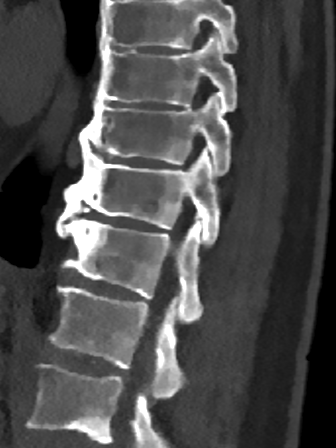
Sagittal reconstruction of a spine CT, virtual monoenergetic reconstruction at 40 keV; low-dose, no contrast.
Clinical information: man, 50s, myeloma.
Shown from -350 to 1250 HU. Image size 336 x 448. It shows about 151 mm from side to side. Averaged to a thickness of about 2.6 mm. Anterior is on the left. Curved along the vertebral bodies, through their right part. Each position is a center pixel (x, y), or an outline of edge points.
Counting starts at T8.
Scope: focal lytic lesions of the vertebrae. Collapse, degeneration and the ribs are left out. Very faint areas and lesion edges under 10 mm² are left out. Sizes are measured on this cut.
Vertebrae in view: T8 to L2.
Findings:
Lytic lesion, 19 x 15 mm, at center (129, 23). 15 x 8 mm lytic lesion, at center (120, 73).
Total: two lytic lesions. Largest: 19 x 15 mm.